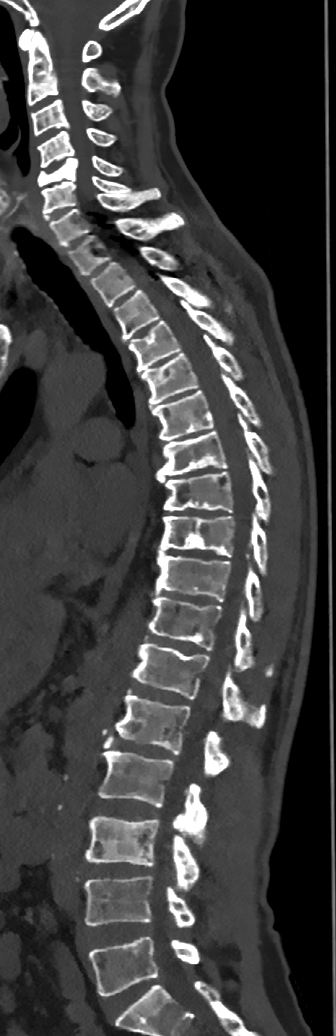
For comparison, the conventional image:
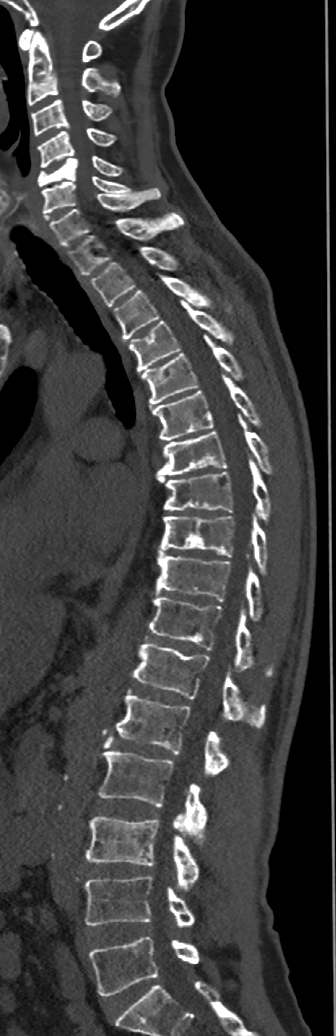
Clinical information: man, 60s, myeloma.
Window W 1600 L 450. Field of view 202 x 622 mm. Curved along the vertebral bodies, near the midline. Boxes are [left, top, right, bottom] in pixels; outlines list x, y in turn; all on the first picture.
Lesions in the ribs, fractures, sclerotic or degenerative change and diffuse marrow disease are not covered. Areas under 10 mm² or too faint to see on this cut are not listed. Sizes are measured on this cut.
First image: sagittal CT reformat of the spine, 40 keV virtual monoenergetic image; low-dose, no contrast.
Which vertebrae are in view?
The image shows C1 to L5.
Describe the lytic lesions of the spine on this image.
- Osteolytic lesion, 12 x 7 mm, at [90, 242, 105, 256].
- Osteolytic lesion, 6 x 4 mm, at [163, 408, 169, 417].
- Osteolytic lesion, 12 x 8 mm, at [177, 484, 189, 503].
- Osteolytic lesion, 6 x 4 mm, at [219, 476, 225, 485].
- Osteolytic lesion, 8 x 6 mm, at [129, 722, 141, 732].
- Osteolytic lesion, 10 x 6 mm, at [93, 841, 103, 857].
- Osteolytic lesion, 11 x 5 mm, at [138, 830, 150, 845].
- Osteolytic lesion, 8 x 5 mm, at [97, 957, 105, 970].